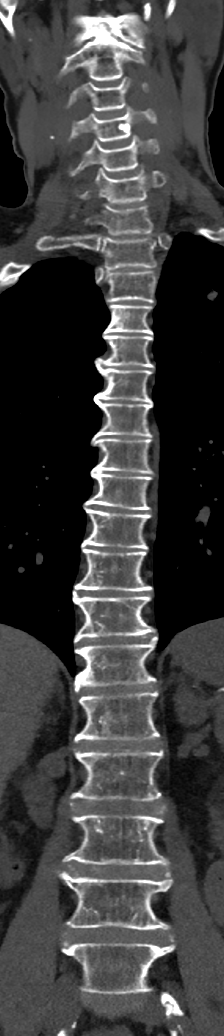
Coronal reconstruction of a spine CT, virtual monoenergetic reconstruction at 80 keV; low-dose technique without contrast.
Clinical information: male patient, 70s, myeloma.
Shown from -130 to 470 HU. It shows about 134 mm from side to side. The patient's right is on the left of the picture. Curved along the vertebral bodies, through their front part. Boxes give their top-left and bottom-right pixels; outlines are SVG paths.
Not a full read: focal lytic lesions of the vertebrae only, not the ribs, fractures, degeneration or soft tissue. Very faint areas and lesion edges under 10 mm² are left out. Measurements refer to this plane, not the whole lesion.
Vertebrae in view: C1 to L5.
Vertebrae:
C1: x1=77 y1=14 x2=142 y2=48
C2: x1=62 y1=31 x2=142 y2=79
C3: x1=69 y1=78 x2=146 y2=111
C4: x1=71 y1=109 x2=156 y2=141
C5: x1=70 y1=136 x2=159 y2=175
C6: x1=80 y1=169 x2=166 y2=202
C7: x1=85 y1=206 x2=153 y2=235
T1: x1=102 y1=237 x2=156 y2=269
T2: x1=106 y1=271 x2=156 y2=301
T3: x1=105 y1=305 x2=151 y2=333
T4: x1=101 y1=336 x2=152 y2=366
T5: x1=96 y1=365 x2=151 y2=401
T6: x1=94 y1=401 x2=151 y2=437
T7: x1=93 y1=439 x2=151 y2=473
T8: x1=86 y1=474 x2=150 y2=509
T9: x1=82 y1=509 x2=149 y2=548
T10: x1=75 y1=550 x2=151 y2=590
T11: x1=73 y1=595 x2=153 y2=640
T12: x1=75 y1=639 x2=156 y2=690
L1: x1=75 y1=693 x2=159 y2=740
L2: x1=72 y1=751 x2=162 y2=800
L3: x1=64 y1=815 x2=168 y2=864
L4: x1=59 y1=873 x2=171 y2=929
L5: x1=63 y1=944 x2=173 y2=993
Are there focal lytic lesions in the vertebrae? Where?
- 5 x 3 mm focal osteolytic lesion, at x1=85 y1=52 x2=93 y2=57.
- 11 x 8 mm focal osteolytic lesion, at x1=97 y1=50 x2=113 y2=62.
- 10 x 5 mm focal osteolytic lesion, at x1=103 y1=483 x2=116 y2=494.
- 7 x 6 mm focal osteolytic lesion, at x1=101 y1=558 x2=110 y2=568.
- 14 x 4 mm focal osteolytic lesion, at x1=108 y1=653 x2=130 y2=659.